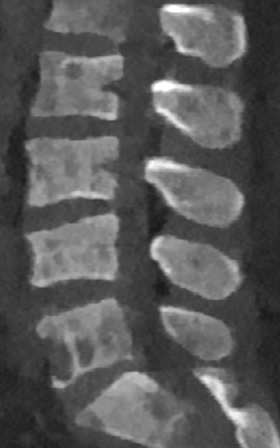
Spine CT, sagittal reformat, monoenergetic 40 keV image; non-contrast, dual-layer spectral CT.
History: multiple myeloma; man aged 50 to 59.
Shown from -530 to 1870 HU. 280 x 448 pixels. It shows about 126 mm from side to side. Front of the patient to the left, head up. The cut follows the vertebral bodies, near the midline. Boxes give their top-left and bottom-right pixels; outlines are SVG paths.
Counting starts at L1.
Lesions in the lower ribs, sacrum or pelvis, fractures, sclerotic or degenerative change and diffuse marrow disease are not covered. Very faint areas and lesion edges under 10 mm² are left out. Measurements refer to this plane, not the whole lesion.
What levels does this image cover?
Vertebrae in view: L1 to L5.
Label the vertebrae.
L1: x1=46 y1=0 x2=246 y2=66
L2: x1=30 y1=52 x2=242 y2=147
L3: x1=26 y1=137 x2=244 y2=225
L4: x1=27 y1=213 x2=241 y2=298
L5: x1=36 y1=299 x2=233 y2=387
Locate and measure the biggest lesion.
Osteolytic lesion, 2.1 x 1.0 cm, seen as 2 separate areas, of which the first was measured, x1=45 y1=339 x2=70 y2=379 and x1=78 y1=339 x2=93 y2=365.
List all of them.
Osteolytic lesion, 0.8 x 0.6 cm, at x1=65 y1=60 x2=81 y2=78.
Osteolytic lesion, 2.1 x 1.0 cm, seen as 2 separate areas, of which the first was measured, x1=45 y1=339 x2=70 y2=379 and x1=78 y1=339 x2=93 y2=365.
Osteolytic lesion, 0.6 x 0.3 cm, at x1=99 y1=336 x2=111 y2=343.